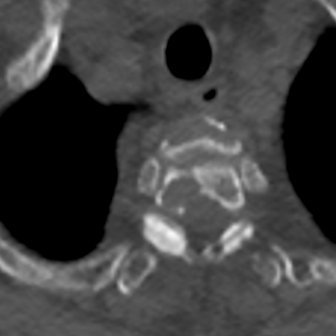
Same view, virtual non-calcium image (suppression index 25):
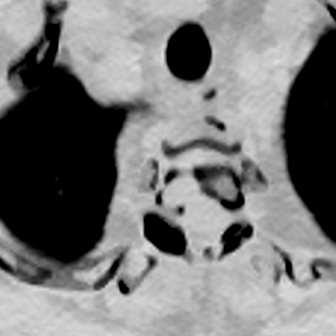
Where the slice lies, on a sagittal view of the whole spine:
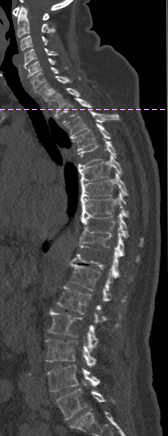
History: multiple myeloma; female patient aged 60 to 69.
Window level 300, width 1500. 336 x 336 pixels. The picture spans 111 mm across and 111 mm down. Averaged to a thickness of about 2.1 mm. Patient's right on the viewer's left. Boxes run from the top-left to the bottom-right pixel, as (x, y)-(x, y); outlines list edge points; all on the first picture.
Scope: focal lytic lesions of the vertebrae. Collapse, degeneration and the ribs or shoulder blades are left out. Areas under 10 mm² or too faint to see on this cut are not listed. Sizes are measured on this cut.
Top picture: axial CT slice, enlarged on the vertebra, conventional reconstruction; non-contrast, dual-layer spectral CT.
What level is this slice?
Levels in the slice: T1, T2 and T3.
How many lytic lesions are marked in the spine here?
Two osteolytic lesions.
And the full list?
21 x 9 mm osteolytic lesion, outline (193, 119) (200, 119) (219, 131) (227, 131) (233, 139) (227, 144) (216, 136) (195, 136) (185, 142) (171, 144) (169, 136) (179, 126).
13 x 9 mm osteolytic lesion, at (163, 178)-(199, 207).